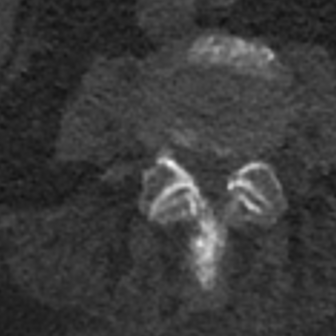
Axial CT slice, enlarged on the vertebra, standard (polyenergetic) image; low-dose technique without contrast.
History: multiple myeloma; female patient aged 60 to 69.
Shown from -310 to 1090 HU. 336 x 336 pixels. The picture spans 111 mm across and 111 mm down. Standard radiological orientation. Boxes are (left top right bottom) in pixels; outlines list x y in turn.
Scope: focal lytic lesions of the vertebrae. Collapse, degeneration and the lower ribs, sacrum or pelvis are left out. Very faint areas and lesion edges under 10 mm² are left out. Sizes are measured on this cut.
Lumbar spine.
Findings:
No lytic lesion was outlined on this cut.